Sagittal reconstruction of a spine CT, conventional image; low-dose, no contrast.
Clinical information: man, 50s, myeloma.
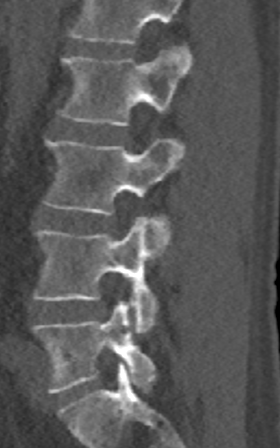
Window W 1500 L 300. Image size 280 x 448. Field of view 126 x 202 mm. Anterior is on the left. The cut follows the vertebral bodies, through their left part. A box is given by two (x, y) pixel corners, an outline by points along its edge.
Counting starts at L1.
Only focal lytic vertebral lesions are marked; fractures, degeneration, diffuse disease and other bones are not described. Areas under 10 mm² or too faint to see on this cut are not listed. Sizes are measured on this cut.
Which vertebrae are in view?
Levels shown: L1 to L5.
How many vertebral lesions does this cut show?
One focal osteolytic lesion.
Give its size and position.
Focal osteolytic lesion, 20 x 10 mm, outline (106, 156) (108, 156) (110, 160) (106, 162) (104, 166) (110, 174) (102, 178) (95, 190) (91, 192) (80, 190) (77, 185) (76, 177) (79, 174) (84, 174) (87, 170) (94, 168) (99, 170) (101, 168) (99, 164).